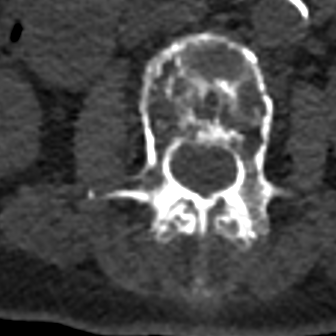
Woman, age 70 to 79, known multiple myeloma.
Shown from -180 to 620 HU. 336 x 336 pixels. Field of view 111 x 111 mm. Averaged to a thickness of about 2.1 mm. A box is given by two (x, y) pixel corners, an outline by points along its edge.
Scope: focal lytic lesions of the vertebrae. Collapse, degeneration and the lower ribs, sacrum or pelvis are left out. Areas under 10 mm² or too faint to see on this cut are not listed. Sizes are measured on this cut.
Axial CT slice, enlarged on the vertebra, standard (polyenergetic) image; unenhanced low-dose dual-energy scan.
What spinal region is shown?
The slice lies in the lumbar spine.
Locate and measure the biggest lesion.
32 mm osteolytic lesion, outline (168, 60) (173, 61) (174, 69) (162, 82) (162, 91) (174, 107) (178, 131) (159, 157) (157, 139) (148, 117) (148, 106) (151, 102) (151, 91) (157, 87) (154, 79) (162, 74) (163, 64); mean about 30 HU.
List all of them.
- 32 mm osteolytic lesion, outline (168, 60) (173, 61) (174, 69) (162, 82) (162, 91) (174, 107) (178, 131) (159, 157) (157, 139) (148, 117) (148, 106) (151, 102) (151, 91) (157, 87) (154, 79) (162, 74) (163, 64); mean about 30 HU.
- 25 mm osteolytic lesion, in 2 parts (size of the first), outline (250, 78) (256, 84) (262, 111) (255, 110) (243, 118) (259, 129) (262, 141) (252, 154) (247, 154) (243, 150) (245, 138) (236, 128) (226, 127) (215, 118) (199, 118) (195, 107) (208, 93) (214, 93) (220, 104) (229, 105) (235, 110) (237, 94) (243, 82) and (189, 45)-(242, 80); mean about 40 HU.